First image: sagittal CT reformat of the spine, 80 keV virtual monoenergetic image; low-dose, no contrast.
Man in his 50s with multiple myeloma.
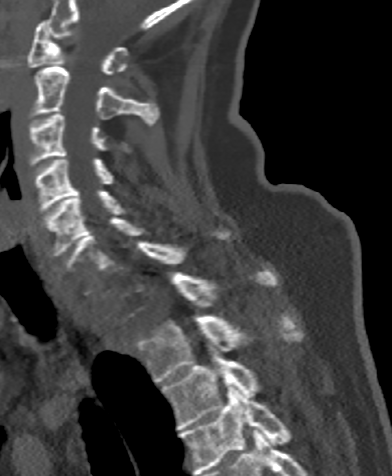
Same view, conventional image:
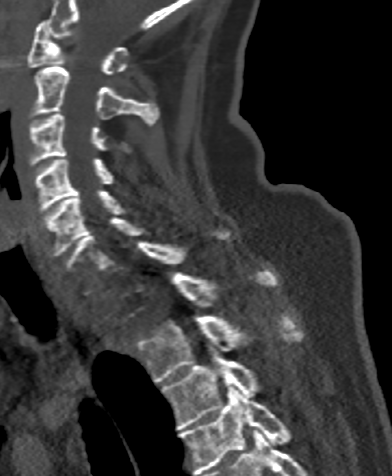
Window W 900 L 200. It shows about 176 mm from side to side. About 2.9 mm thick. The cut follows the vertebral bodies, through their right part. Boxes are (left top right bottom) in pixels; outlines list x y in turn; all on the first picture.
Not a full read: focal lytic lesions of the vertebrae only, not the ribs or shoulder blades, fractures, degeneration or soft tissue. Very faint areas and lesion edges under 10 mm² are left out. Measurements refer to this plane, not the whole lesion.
Vertebrae in view: C1 to T5.
Findings:
0.8 x 0.5 cm lytic lesion, at (45 93 57 108). Lytic lesion, 0.4 x 0.3 cm, at (43 176 50 183). Lytic lesion, 5.8 x 3.7 cm, seen as 4 separate areas, of which the first was measured, outline (85 248 96 249 88 257 98 270 115 261 127 265 157 281 157 289 172 299 172 320 164 328 155 329 151 337 142 332 134 335 138 353 149 357 143 362 108 348 72 311 77 297 67 295 70 290 64 281 72 277 73 265 84 258 80 252), (156 349 172 374), (143 366 152 377) and (102 249 114 255). 0.8 x 0.4 cm lytic lesion, at (173 386 183 401). Lytic lesion, 0.6 x 0.2 cm, seen as 2 separate areas, of which the first was measured, (217 438 230 444) and (195 430 203 438). Lytic lesion, partly visible, at (217 468 232 475).
Total: six lytic lesions.